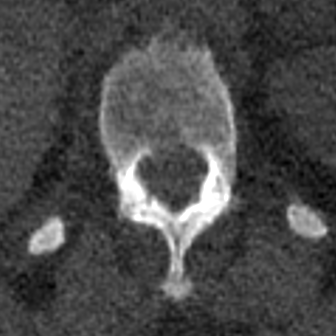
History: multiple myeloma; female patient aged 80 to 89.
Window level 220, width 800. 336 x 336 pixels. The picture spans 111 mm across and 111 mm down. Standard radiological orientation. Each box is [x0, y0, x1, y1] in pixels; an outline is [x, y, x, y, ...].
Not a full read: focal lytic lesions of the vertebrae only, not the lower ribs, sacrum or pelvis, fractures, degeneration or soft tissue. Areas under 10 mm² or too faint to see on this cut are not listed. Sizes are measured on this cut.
Spine CT, axial close-up, virtual monoenergetic reconstruction at 80 keV; low-dose technique without contrast.
Region: thoracic and lumbar spine.
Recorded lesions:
No lytic lesion was outlined on this cut.